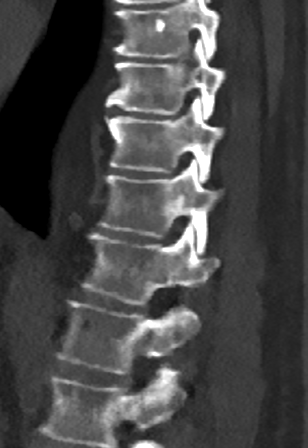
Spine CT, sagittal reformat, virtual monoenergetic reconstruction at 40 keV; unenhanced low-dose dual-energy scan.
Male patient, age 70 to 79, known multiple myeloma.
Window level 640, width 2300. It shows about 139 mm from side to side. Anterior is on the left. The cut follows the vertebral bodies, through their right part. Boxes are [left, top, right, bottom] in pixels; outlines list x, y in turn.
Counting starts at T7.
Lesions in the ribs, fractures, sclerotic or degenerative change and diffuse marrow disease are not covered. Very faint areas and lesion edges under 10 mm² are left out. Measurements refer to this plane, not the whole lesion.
Vertebrae in view: T7 to L3.
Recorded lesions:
No lytic lesion is recorded on this cut.